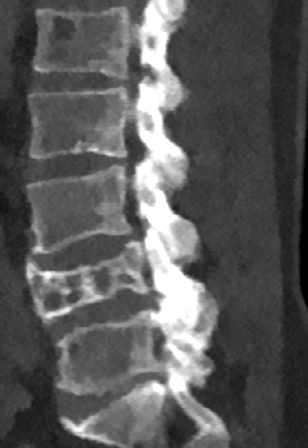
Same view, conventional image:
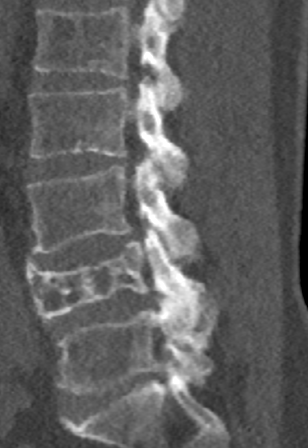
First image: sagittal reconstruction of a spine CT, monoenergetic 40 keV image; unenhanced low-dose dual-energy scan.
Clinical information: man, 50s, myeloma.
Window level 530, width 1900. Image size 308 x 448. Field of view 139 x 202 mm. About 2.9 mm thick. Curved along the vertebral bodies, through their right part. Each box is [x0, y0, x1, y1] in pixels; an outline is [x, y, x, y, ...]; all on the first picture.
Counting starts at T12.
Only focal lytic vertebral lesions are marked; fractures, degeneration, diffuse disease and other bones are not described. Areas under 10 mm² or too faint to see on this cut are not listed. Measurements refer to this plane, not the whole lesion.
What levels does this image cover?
Levels shown: T12 to L5.
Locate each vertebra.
T12: [159, 0, 184, 21]
L1: [33, 0, 181, 108]
L2: [29, 78, 187, 183]
L3: [27, 155, 195, 258]
L4: [25, 228, 208, 322]
L5: [57, 299, 213, 393]
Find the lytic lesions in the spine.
1.2 x 1.0 cm focal lytic lesion, at [53, 16, 74, 40].
1.3 x 0.6 cm focal lytic lesion, in 2 parts (size of the first), [66, 275, 79, 302] and [44, 292, 61, 308].
1.0 x 0.7 cm focal lytic lesion, in 2 parts (size of the first), [93, 267, 108, 289] and [120, 275, 131, 282].
0.6 x 0.4 cm focal lytic lesion, at [70, 344, 78, 355].